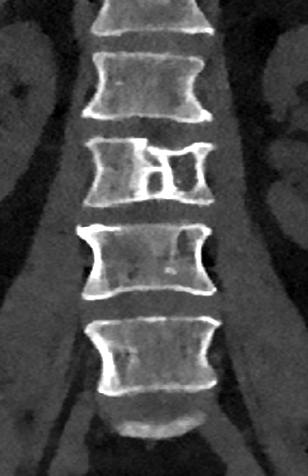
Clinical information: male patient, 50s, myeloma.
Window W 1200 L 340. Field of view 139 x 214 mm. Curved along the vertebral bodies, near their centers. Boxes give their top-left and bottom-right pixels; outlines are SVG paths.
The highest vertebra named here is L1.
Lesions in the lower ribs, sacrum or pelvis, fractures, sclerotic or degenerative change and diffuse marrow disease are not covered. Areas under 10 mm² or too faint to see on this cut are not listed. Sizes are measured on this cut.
Spine CT, coronal reformat, monoenergetic 40 keV image; low-dose, no contrast.
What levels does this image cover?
The image shows L1 to L5.
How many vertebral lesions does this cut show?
Three osteolytic lesions.
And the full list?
Osteolytic lesion, 1.7 x 1.2 cm, seen as 2 separate areas, of which the first was measured, x1=169 y1=154 x2=196 y2=190 and x1=149 y1=173 x2=161 y2=190.
Osteolytic lesion, 1.6 x 0.7 cm, at x1=177 y1=230 x2=194 y2=262.
Osteolytic lesion, 0.7 x 0.5 cm, at x1=114 y1=353 x2=128 y2=365.